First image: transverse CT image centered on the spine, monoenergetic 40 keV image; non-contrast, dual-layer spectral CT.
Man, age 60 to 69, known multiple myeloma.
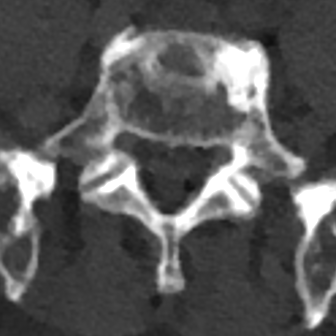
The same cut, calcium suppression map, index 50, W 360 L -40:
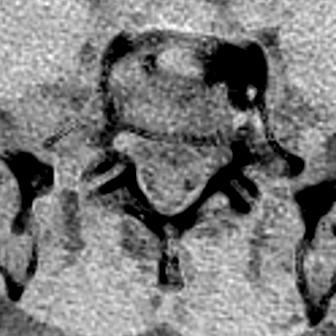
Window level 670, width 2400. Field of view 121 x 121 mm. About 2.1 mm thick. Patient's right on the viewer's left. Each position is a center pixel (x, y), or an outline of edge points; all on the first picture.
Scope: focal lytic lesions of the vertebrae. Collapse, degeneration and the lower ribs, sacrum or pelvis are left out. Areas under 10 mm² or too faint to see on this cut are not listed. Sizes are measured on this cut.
Region: lumbar spine.
Spine lesions on this image:
[{"label": "lytic lesion", "size": "24 mm", "location": "outline (138, 80) (142, 87) (158, 95) (165, 113) (170, 110) (174, 98) (180, 98) (183, 101) (183, 114) (188, 115) (189, 118) (179, 133) (174, 134) (171, 129) (153, 132) (149, 128) (147, 117) (139, 118) (134, 111) (129, 117) (127, 116) (127, 107) (138, 93) (136, 86)"}]